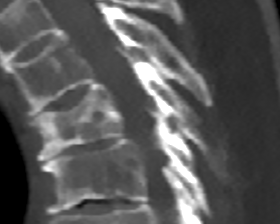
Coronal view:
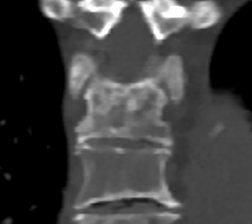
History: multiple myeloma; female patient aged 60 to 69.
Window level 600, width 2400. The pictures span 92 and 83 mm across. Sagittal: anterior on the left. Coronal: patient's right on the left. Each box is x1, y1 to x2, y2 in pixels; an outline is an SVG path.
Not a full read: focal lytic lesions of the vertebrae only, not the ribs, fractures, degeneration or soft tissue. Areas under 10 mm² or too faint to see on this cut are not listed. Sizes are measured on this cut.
Two enlarged CT reformats of a vertebra, sagittal then coronal, virtual monoenergetic reconstruction at 40 keV; low-dose technique without contrast.
Region: thoracic spine.
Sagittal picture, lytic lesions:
| Finding | Size | Location |
|---|---|---|
| osteolytic lesion | partly shown | x1=0 y1=23 x2=13 y2=49 |
| osteolytic lesion | 5 x 4 mm | x1=67 y1=35 x2=78 y2=47 |
| osteolytic lesion | 14 x 7 mm | outline M94 111L100 112V119L94 126L99 132L74 133L70 137L65 135L64 127L82 128L85 123L92 121Z |
| osteolytic lesion | 14 x 10 mm | outline M108 162L131 173L132 179L128 185H117L114 190L106 187L102 192H97L93 188V183L105 184L107 182Z |
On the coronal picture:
| Label | Size on this cut | Position |
|---|---|---|
| osteolytic lesion | 12 x 9 mm | outline M146 103L150 105V108L144 113L143 118L152 120L156 126L163 127V131H133L134 127L144 128L148 124L146 121L137 122L133 118V114Z |
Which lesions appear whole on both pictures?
Sagittal x1=64 y1=111 x2=100 y2=137 matches coronal x1=133 y1=103 x2=164 y2=131; AP 12 mm, transverse 10 mm, craniocaudal 9 mm.